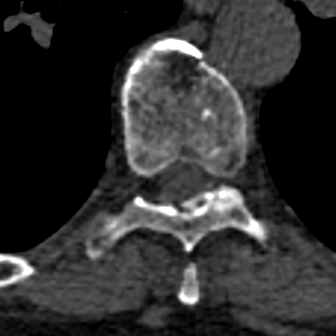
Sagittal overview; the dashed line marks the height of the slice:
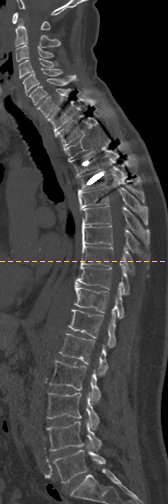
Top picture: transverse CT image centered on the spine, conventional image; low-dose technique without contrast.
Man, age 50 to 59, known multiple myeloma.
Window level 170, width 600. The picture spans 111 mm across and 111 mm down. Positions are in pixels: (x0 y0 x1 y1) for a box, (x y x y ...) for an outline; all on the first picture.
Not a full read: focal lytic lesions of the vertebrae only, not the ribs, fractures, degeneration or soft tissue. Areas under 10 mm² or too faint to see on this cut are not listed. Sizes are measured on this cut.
Levels in the slice: T8 and T9.
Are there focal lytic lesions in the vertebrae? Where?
Lytic lesion, 14 by 11 mm, seen as 2 separate areas, of which the first was measured, (166 53 198 90) and (155 101 164 114).
Summary: one lytic lesion.